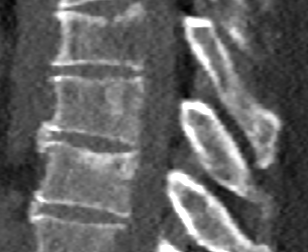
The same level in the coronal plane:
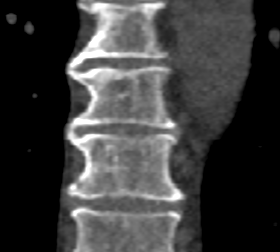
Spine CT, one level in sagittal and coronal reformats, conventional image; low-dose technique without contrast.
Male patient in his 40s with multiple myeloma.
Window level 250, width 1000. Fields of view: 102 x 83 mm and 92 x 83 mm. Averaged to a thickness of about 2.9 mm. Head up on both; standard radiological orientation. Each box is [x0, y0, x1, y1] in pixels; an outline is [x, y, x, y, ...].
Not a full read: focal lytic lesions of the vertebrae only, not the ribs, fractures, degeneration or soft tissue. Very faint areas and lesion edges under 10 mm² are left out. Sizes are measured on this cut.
The pictures show the thoracic spine.
Centered on T8. Neighbors in view: T6, T7, T9 and T10.
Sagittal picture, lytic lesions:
19 x 12 mm focal lytic lesion, at [96, 22, 146, 59]; mean about 80 HU.
6 x 4 mm focal lytic lesion, at [64, 82, 77, 97].
7 x 4 mm focal lytic lesion, at [123, 86, 137, 106].
Partly shown focal lytic lesion, at [114, 231, 127, 251].
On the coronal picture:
7 x 4 mm focal lytic lesion, at [109, 80, 129, 91].
6 x 3 mm focal lytic lesion, at [139, 74, 149, 91].
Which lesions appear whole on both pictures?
The lesion at [64, 82, 77, 97] (sagittal) is the one at [139, 74, 149, 91] (coronal): 4 mm front to back, 3 mm side to side, 6 mm tall.